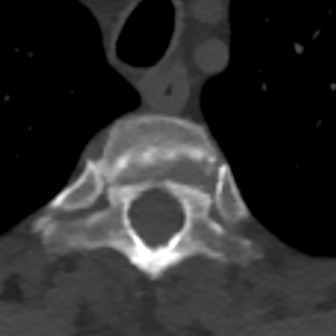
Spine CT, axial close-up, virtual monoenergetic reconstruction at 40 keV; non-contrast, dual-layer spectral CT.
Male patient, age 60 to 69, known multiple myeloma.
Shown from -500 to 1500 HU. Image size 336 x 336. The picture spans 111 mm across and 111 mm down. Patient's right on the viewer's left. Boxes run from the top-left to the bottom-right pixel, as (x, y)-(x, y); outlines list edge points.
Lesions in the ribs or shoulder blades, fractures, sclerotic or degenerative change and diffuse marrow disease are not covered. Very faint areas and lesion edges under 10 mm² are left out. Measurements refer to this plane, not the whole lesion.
Region: thoracic spine.
The slice cuts parts of T2 and T3.
Recorded lesions:
No focal lytic lesion is marked on this image.